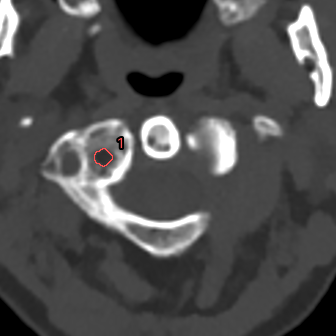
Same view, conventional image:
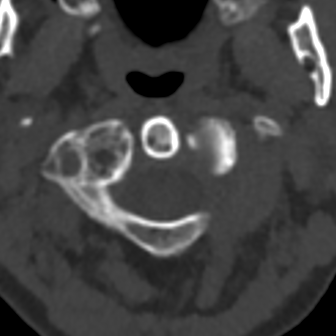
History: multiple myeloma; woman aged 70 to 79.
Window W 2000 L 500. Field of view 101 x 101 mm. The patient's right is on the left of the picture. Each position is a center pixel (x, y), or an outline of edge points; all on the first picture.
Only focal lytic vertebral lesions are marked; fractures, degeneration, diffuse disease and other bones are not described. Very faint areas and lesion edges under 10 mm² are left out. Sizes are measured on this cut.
Top picture: transverse CT image centered on the spine, monoenergetic 40 keV image; non-contrast, dual-layer spectral CT.
Levels in the slice: C1 and C2.
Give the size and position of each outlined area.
1. Osteolytic lesion, 0.5 x 0.4 cm, at center (103, 157).